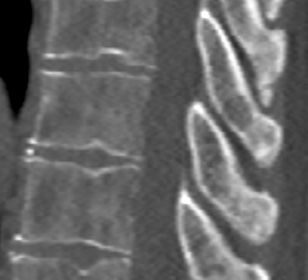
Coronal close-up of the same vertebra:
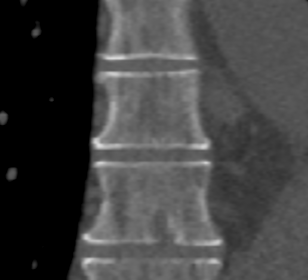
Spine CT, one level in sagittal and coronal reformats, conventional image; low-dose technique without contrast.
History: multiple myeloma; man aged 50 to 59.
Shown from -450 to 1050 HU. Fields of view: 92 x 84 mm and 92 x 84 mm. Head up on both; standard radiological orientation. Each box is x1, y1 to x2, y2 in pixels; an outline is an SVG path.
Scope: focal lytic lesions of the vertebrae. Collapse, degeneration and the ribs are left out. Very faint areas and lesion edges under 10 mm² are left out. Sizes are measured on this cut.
Thoracic spine.
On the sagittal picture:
- Osteolytic lesion, 8 mm, seen as 2 separate areas, of which the first was measured, x1=55 y1=96 x2=73 y2=121 and x1=40 y1=119 x2=53 y2=137.
- Osteolytic lesion, 16 mm, at x1=34 y1=176 x2=57 y2=227.
- Osteolytic lesion, 8 mm, seen as 3 separate areas, of which the first was measured, x1=118 y1=187 x2=131 y2=213, x1=102 y1=222 x2=110 y2=243 and x1=80 y1=222 x2=91 y2=237.
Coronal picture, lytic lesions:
- Osteolytic lesion, 6 mm, at x1=140 y1=28 x2=151 y2=48.
- Osteolytic lesion, 8 mm, at x1=140 y1=96 x2=154 y2=121.
- Osteolytic lesion, 16 mm, outline M116 176L123 178L127 193L123 211L127 223L124 227L119 226L115 219V205L103 197L104 192L115 188Z.
- Osteolytic lesion, 11 mm, at x1=150 y1=210 x2=173 y2=243.